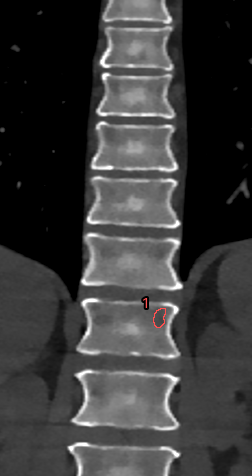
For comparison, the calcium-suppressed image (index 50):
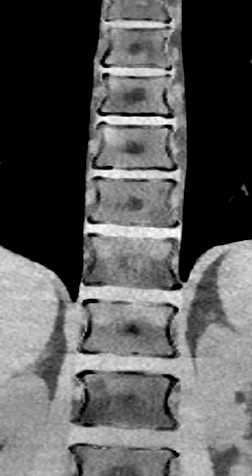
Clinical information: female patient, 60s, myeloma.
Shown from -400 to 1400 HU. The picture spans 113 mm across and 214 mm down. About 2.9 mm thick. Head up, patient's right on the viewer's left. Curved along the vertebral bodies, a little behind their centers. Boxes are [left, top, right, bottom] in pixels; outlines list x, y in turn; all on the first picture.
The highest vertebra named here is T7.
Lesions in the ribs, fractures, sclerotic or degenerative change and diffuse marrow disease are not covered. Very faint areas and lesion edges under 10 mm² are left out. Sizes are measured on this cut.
Top picture: coronal CT reformat of the spine, virtual monoenergetic reconstruction at 40 keV; low-dose, no contrast.
Vertebrae in view: T7 to L3.
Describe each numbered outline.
1. Lytic lesion, 8 mm, at [154, 309, 164, 326].